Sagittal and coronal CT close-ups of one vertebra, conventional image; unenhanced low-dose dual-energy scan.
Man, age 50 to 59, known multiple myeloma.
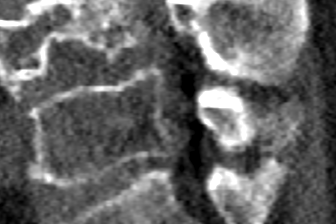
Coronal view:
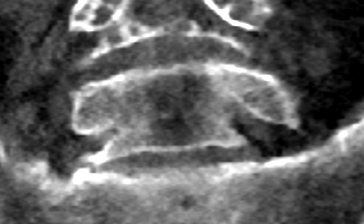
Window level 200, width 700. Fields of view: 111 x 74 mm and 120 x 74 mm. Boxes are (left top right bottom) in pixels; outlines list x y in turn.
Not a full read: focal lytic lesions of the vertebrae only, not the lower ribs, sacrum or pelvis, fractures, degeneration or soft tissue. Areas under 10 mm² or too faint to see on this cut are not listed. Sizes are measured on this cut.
The pictures show the lumbar spine.
Centered on L5. Neighbors in view: L4.
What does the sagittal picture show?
| Finding | Size | Location |
|---|---|---|
| focal osteolytic lesion | 26 by 9 mm, about 60 HU inside | outline (57 6 64 8 70 14 68 21 58 29 46 32 35 31 32 34 31 44 23 48 14 66 6 57 6 47 12 40 12 36 34 27 42 15 46 13 52 15) |
| focal osteolytic lesion | 9 by 6 mm | (101 24 125 47) |
| focal osteolytic lesion | 5 by 3 mm | (178 6 188 19) |
| focal osteolytic lesion | 20 by 11 mm, about 0 HU inside | outline (134 90 143 91 153 100 153 111 147 116 153 120 153 126 159 138 152 140 147 150 134 148 133 142 127 138 127 133 136 126 136 120 130 111 130 99) |
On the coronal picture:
| Label | Size on this cut | Position |
|---|---|---|
| focal osteolytic lesion | 5 by 4 mm | (96 9 107 23) |
| focal osteolytic lesion | 21 by 14 mm, about -10 HU inside | outline (166 86 192 92 190 95 192 108 187 112 184 120 192 133 189 141 182 145 174 145 161 137 153 127 159 119 166 119 170 115 155 107 149 91 162 91) |
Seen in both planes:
The lesion at (101 24 125 47) (sagittal) is the one at (96 9 107 23) (coronal): 8 mm front to back, 4 mm side to side, 8 mm tall.
Sagittal (127 90 159 150) matches coronal (149 86 192 145); AP 11 mm, transverse 14 mm, craniocaudal 20 mm.